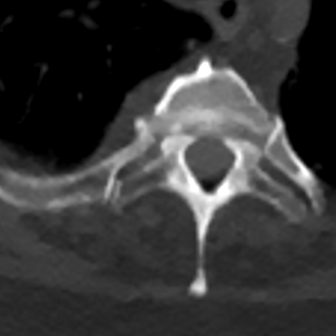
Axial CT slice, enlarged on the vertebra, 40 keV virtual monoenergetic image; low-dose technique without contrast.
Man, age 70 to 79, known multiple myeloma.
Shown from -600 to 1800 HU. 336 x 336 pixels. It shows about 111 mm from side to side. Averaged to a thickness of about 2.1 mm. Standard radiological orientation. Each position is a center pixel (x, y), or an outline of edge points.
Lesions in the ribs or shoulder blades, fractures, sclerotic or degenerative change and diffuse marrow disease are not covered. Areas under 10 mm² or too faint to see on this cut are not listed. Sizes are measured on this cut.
The slice lies in the thoracic spine.
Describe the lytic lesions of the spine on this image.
No focal lytic lesion is marked on this image.